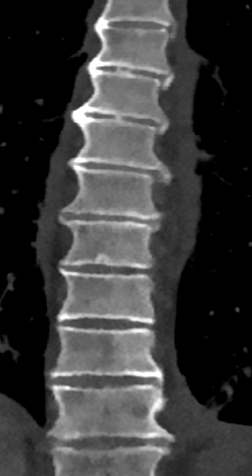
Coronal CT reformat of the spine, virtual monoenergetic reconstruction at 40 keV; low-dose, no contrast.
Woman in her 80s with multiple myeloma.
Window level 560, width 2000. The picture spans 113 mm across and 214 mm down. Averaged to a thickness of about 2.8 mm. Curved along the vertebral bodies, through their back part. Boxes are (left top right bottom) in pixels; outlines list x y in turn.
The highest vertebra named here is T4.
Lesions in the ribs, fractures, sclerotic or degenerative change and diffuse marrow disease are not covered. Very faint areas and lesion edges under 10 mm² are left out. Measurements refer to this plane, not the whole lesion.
Levels shown: T4 to L1.
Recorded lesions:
0.4 x 0.3 cm lytic lesion, at (78 226 87 233).
Summary: one lytic lesion.